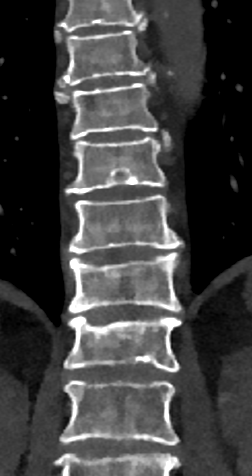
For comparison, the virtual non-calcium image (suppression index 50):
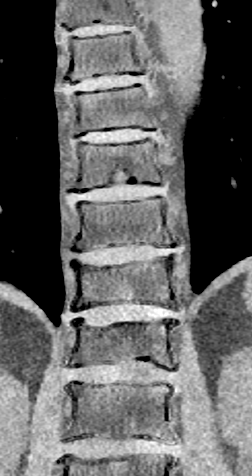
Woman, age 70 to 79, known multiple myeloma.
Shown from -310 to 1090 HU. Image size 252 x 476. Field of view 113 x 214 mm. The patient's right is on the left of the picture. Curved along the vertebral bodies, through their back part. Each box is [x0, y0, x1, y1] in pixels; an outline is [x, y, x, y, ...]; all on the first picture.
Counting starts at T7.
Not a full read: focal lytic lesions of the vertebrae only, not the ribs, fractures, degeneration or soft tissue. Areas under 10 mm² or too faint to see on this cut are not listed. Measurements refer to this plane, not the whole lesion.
First image: coronal reconstruction of a spine CT, 40 keV virtual monoenergetic image; low-dose technique without contrast.
Vertebrae in view: T7 to L3.
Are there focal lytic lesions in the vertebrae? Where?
Osteolytic lesion, 0.8 x 0.5 cm, at [84, 96, 95, 110]. Osteolytic lesion, 1.6 x 0.5 cm, at [116, 386, 129, 420]. Osteolytic lesion, 0.5 x 0.3 cm, at [136, 420, 143, 429]. Partly visible osteolytic lesion, at [70, 466, 83, 475].
In all, four osteolytic lesions on this image.